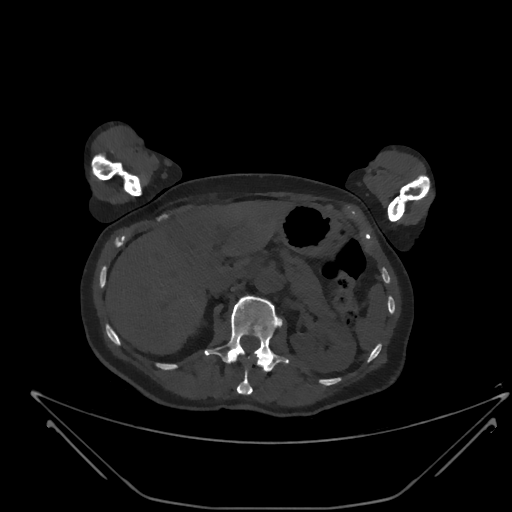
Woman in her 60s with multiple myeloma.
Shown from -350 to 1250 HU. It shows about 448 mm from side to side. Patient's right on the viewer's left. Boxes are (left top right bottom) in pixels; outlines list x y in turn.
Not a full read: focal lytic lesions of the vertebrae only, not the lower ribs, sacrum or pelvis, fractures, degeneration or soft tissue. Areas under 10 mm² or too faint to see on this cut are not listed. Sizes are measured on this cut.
Axial CT slice of the trunk, 40 keV virtual monoenergetic image; low-dose technique without contrast.
Lumbar spine.
Vertebra: (205 296 288 370).
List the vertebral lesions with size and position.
No lytic lesion is recorded on this cut.